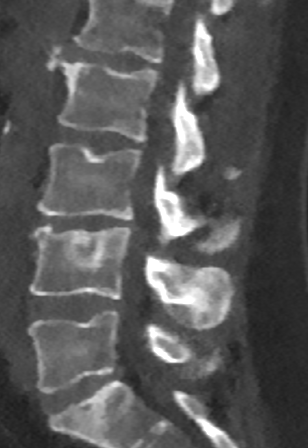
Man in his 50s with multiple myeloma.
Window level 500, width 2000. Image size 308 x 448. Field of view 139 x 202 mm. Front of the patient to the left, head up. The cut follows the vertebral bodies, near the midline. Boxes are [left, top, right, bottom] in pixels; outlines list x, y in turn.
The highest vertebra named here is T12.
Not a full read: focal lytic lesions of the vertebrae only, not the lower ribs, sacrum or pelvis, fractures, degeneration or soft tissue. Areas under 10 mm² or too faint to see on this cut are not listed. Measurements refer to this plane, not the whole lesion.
Sagittal CT reformat of the spine, virtual monoenergetic reconstruction at 40 keV; low-dose, no contrast.
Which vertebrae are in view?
Levels shown: T12 to L5.
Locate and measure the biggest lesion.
No lytic lesion was outlined on this cut.